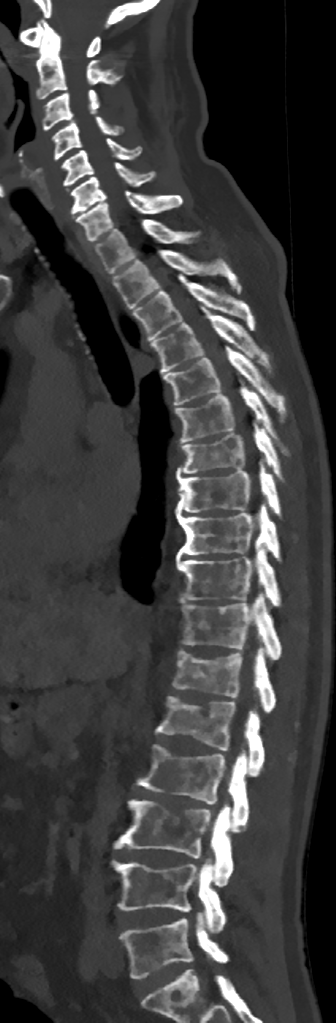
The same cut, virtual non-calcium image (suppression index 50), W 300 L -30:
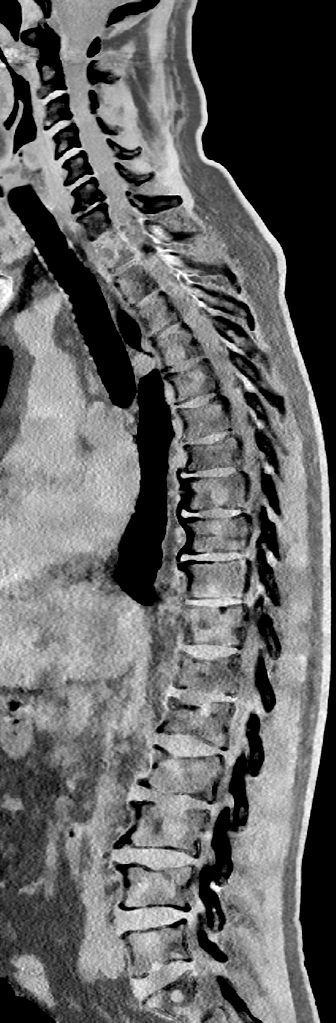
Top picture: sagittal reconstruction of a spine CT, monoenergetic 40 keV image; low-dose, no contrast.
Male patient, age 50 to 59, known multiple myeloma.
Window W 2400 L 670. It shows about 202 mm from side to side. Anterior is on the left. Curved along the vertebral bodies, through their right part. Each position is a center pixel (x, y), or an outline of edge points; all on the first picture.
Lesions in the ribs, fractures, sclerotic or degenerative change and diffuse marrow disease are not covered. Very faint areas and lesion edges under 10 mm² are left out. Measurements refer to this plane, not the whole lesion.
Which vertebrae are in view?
The image shows C1 to L5.
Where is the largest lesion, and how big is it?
Focal osteolytic lesion, 3.0 x 1.8 cm, seen as 2 separate areas, of which the first was measured, outline (134, 870) (136, 870) (138, 874) (155, 873) (160, 875) (165, 882) (169, 881) (174, 884) (175, 895) (163, 899) (165, 897) (163, 893) (154, 892) (149, 894) (149, 899) (141, 901) (144, 899) (140, 895) (128, 894) (133, 887) (132, 886) (135, 884) (130, 879) (130, 875) and center (179, 876).
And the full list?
Focal osteolytic lesion, 0.7 x 0.6 cm, at center (48, 71).
Focal osteolytic lesion, 1.4 x 0.7 cm, at center (107, 256).
Focal osteolytic lesion, 1.2 x 0.6 cm, seen as 2 separate areas, of which the first was measured, center (126, 287) and center (136, 284).
Focal osteolytic lesion, 1.8 x 1.2 cm, at center (156, 315).
Focal osteolytic lesion, 2.2 x 1.2 cm, at center (174, 347).
Focal osteolytic lesion, 2.3 x 1.4 cm, outline (196, 369) (200, 369) (200, 372) (206, 378) (213, 379) (203, 380) (201, 382) (203, 384) (199, 388) (199, 390) (194, 391) (194, 394) (182, 396) (179, 391) (176, 378) (181, 378) (189, 384) (192, 384) (196, 379) (194, 377) (187, 377) (186, 375) (187, 373) (194, 371).
Focal osteolytic lesion, 1.9 x 1.5 cm, at center (210, 416).
Focal osteolytic lesion, 0.9 x 0.4 cm, at center (203, 452).
Focal osteolytic lesion, 0.5 x 0.4 cm, at center (210, 447).
Focal osteolytic lesion, 0.6 x 0.4 cm, at center (226, 457).
Focal osteolytic lesion, 0.8 x 0.6 cm, at center (229, 443).
Focal osteolytic lesion, 1.4 x 1.0 cm, seen as 2 separate areas, of which the first was measured, center (219, 493) and center (199, 501).
Focal osteolytic lesion, 1.5 x 1.0 cm, seen as 3 separate areas, of which the first was measured, center (215, 533), center (244, 530) and center (233, 545).
Focal osteolytic lesion, 2.5 x 1.7 cm, seen as 3 separate areas, of which the first was measured, outline (214, 564) (222, 565) (222, 570) (220, 571) (222, 575) (219, 577) (221, 581) (213, 582) (211, 579) (212, 576) (206, 575) (205, 579) (202, 582) (203, 585) (200, 588) (203, 596) (196, 596) (192, 592) (193, 580) (195, 577) (193, 572) (196, 566) (205, 565) (202, 567) (203, 569) (210, 569) (213, 567), center (231, 569) and center (241, 561).
Focal osteolytic lesion, 1.6 x 1.3 cm, seen as 3 separate areas, of which the first was measured, center (219, 621), center (199, 634) and center (195, 616).
Focal osteolytic lesion, 0.7 x 0.3 cm, at center (204, 669).
Focal osteolytic lesion, 0.6 x 0.3 cm, at center (209, 728).
Focal osteolytic lesion, 0.8 x 0.6 cm, at center (219, 738).
Focal osteolytic lesion, 2.0 x 1.7 cm, seen as 2 separate areas, of which the first was measured, center (166, 776) and outline (198, 762) (202, 762) (203, 767) (200, 769) (200, 772) (196, 778) (197, 782) (201, 780) (204, 774) (209, 774) (211, 770) (214, 770) (216, 772) (216, 775) (212, 776) (201, 789) (197, 786) (190, 786) (192, 784) (192, 781) (190, 779) (194, 776) (193, 767).
Focal osteolytic lesion, 2.3 x 1.8 cm, seen as 2 separate areas, of which the first was measured, center (180, 831) and outline (153, 808) (159, 808) (162, 811) (162, 814) (153, 817) (154, 820) (151, 823) (153, 828) (151, 832) (147, 833) (144, 836) (148, 838) (148, 843) (154, 844) (139, 845) (135, 842) (133, 835) (136, 833) (144, 833) (140, 830) (141, 825) (143, 821) (147, 818) (147, 813) (150, 809).
Focal osteolytic lesion, 3.0 x 1.8 cm, seen as 2 separate areas, of which the first was measured, outline (134, 870) (136, 870) (138, 874) (155, 873) (160, 875) (165, 882) (169, 881) (174, 884) (175, 895) (163, 899) (165, 897) (163, 893) (154, 892) (149, 894) (149, 899) (141, 901) (144, 899) (140, 895) (128, 894) (133, 887) (132, 886) (135, 884) (130, 879) (130, 875) and center (179, 876).
Focal osteolytic lesion, 1.9 x 1.4 cm, seen as 2 separate areas, of which the first was measured, center (145, 943) and center (141, 966).
Focal osteolytic lesion, 0.7 x 0.3 cm, at center (175, 954).